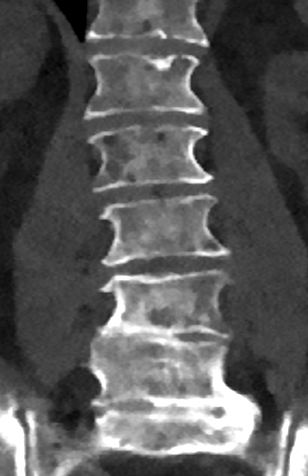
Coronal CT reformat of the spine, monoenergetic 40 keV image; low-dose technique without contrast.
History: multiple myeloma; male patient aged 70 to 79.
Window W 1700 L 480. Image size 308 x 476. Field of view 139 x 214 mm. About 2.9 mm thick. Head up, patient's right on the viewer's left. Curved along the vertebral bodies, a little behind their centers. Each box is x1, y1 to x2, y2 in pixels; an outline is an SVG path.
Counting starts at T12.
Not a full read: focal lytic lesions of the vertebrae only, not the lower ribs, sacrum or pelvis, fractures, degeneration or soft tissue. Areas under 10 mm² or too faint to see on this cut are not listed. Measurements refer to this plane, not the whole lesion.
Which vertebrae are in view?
Vertebrae in view: T12 to L5.
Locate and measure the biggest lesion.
12 x 8 mm focal osteolytic lesion, in 2 parts (size of the first), outline M111 152L124 153L128 157L116 160L120 174L118 178H113L106 170V164L111 157Z and x1=102 y1=134 x2=119 y2=146.
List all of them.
12 x 8 mm focal osteolytic lesion, in 2 parts (size of the first), outline M111 152L124 153L128 157L116 160L120 174L118 178H113L106 170V164L111 157Z and x1=102 y1=134 x2=119 y2=146.
4 x 3 mm focal osteolytic lesion, at x1=157 y1=133 x2=164 y2=140.
8 x 4 mm focal osteolytic lesion, at x1=203 y1=240 x2=218 y2=249.
9 x 7 mm focal osteolytic lesion, at x1=148 y1=308 x2=165 y2=324.